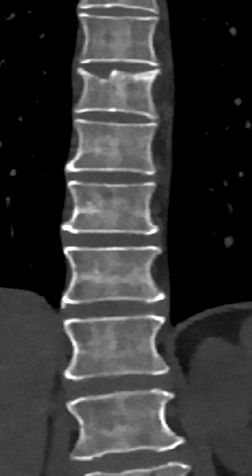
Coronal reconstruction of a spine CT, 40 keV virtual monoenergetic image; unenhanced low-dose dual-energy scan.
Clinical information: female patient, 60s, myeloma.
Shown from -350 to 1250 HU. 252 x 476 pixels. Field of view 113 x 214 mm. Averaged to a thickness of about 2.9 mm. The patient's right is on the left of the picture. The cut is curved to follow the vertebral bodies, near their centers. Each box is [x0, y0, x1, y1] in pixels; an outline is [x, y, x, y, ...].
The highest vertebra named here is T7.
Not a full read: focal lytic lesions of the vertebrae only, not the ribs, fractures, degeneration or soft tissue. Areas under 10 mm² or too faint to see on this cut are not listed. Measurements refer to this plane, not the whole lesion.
Vertebrae in view: T7 to L3.
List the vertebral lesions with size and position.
Focal osteolytic lesion, 6 x 5 mm, at [100, 188, 110, 198]. 5 x 2 mm focal osteolytic lesion, at [75, 285, 80, 295]. Focal osteolytic lesion, 10 x 6 mm, at [72, 324, 88, 342].
Summary: three focal osteolytic lesions. The largest measures 10 x 6 mm.